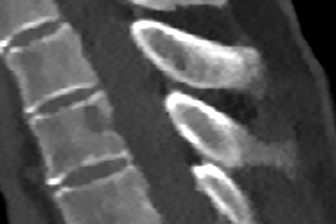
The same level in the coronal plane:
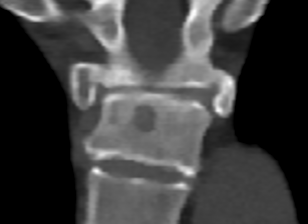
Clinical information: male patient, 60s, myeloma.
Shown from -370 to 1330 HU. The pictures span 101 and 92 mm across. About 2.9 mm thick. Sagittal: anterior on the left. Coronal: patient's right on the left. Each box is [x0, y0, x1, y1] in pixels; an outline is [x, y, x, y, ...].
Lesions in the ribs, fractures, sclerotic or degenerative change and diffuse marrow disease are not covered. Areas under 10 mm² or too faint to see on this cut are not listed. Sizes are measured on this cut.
Spine CT, one level in sagittal and coronal reformats, 40 keV virtual monoenergetic image; unenhanced low-dose dual-energy scan.
The pictures show the thoracic spine.
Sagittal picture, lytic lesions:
- 12 by 7 mm lytic lesion, outline [88, 104, 97, 106, 97, 112, 102, 115, 102, 124, 109, 124, 113, 120, 116, 128, 100, 132, 91, 131, 85, 125, 85, 112, 82, 107].
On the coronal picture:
9 by 7 mm lytic lesion, outline [142, 104, 151, 105, 156, 115, 153, 127, 148, 131, 138, 130, 132, 122, 135, 109].
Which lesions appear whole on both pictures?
The lesion at [82, 104, 116, 132] (sagittal) is the one at [132, 104, 156, 131] (coronal): 10 mm front to back, 7 mm side to side, 8 mm tall.